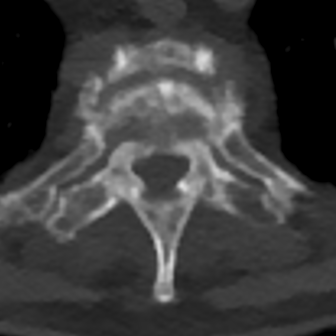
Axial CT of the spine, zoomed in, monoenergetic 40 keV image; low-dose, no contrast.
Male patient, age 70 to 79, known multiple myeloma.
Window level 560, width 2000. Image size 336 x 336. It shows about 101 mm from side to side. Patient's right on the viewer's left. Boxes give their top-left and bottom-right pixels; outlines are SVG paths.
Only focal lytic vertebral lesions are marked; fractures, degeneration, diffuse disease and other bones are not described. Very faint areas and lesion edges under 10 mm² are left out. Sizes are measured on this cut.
Thoracic spine.
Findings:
No lytic lesion was outlined on this cut.